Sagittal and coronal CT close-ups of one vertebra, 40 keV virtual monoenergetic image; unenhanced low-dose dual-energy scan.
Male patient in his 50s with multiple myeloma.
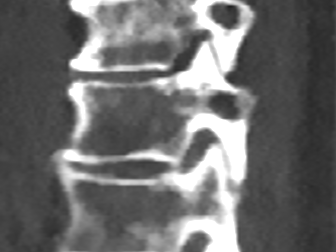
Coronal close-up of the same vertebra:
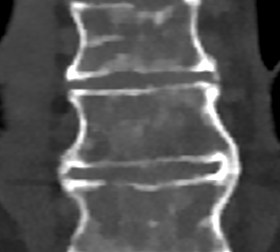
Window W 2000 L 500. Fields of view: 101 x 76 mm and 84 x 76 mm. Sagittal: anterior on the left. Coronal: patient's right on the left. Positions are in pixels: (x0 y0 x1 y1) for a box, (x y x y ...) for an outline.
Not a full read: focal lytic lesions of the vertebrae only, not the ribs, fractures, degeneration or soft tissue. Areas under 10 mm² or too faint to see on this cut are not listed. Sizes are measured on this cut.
Thoracic spine.
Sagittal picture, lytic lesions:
Lytic lesion, 21 mm, at (101 42 170 64). 31 mm lytic lesion, outline (148 87 174 100 173 111 184 118 168 142 157 140 125 154 99 154 94 149 85 149 86 135 98 125 99 105 119 105 125 94 121 89). Lytic lesion, 30 mm, outline (82 182 123 188 141 185 145 197 165 197 171 193 174 205 167 210 165 220 138 220 126 225 120 237 108 238 104 225 95 221 100 214 79 198 76 186).
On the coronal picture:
37 mm lytic lesion, outline (182 4 187 7 184 27 196 52 192 64 183 64 180 55 169 58 164 47 156 43 148 46 151 58 144 58 136 51 119 52 95 68 83 67 87 48 123 38 117 33 94 34 83 24 84 12 101 10 116 28 122 23 161 25). 28 mm lytic lesion, in 2 parts (size of the first), outline (144 94 154 96 153 100 158 102 152 119 122 119 121 125 134 128 130 132 113 133 108 138 111 145 108 153 98 160 87 160 87 150 96 141 87 136 86 106 82 103 84 96 104 96 107 100 105 103 110 105 125 96) and outline (176 106 197 107 203 123 217 133 226 146 208 149 203 154 174 154 132 160 143 146 141 138 145 134 144 126 174 133 184 124 185 117 182 114 170 114). Partly shown lytic lesion, outline (201 184 224 188 197 224 199 231 209 229 209 251 198 251 195 240 179 238 177 227 166 226 152 217 144 218 151 228 142 242 134 243 132 231 106 236 99 231 101 224 90 214 83 196 100 186 161 192 160 210 163 215 173 216 191 203 187 187).
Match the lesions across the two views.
Sagittal (101 42 170 64) matches coronal (82 4 196 68); AP 21 mm, transverse 34 mm, craniocaudal 19 mm.